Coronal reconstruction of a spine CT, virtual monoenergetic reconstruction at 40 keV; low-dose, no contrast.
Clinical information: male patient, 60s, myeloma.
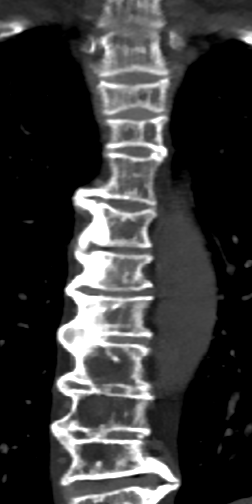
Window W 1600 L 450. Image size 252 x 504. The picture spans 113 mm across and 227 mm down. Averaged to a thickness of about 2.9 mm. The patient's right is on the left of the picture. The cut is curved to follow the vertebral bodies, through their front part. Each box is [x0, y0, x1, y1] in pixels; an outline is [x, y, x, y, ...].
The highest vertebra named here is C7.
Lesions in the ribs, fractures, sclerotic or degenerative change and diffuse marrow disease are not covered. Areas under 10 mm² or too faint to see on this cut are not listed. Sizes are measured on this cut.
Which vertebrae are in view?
The image shows C7 to T11.
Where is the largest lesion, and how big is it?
30 x 15 mm osteolytic lesion, outline [85, 395, 133, 399, 134, 419, 130, 423, 122, 423, 116, 421, 112, 415, 105, 423, 96, 427, 86, 426, 77, 419, 71, 418, 81, 397].
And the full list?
- 10 x 4 mm osteolytic lesion, at [111, 36, 132, 47].
- 4 x 3 mm osteolytic lesion, at [139, 92, 147, 99].
- 7 x 4 mm osteolytic lesion, at [150, 89, 158, 102].
- 8 x 5 mm osteolytic lesion, in 2 parts (size of the first), [143, 125, 155, 141] and [117, 129, 134, 139].
- 12 x 7 mm osteolytic lesion, in 2 parts (size of the first), [127, 177, 147, 197] and [129, 162, 142, 174].
- 17 x 9 mm osteolytic lesion, at [110, 218, 143, 238].
- 14 x 7 mm osteolytic lesion, at [104, 307, 132, 323].
- 25 x 16 mm osteolytic lesion, outline [99, 347, 102, 347, 104, 353, 115, 362, 120, 360, 116, 353, 117, 350, 123, 352, 132, 361, 132, 372, 128, 378, 134, 382, 132, 384, 121, 382, 98, 383, 88, 374, 84, 361, 95, 356].
- 30 x 15 mm osteolytic lesion, outline [85, 395, 133, 399, 134, 419, 130, 423, 122, 423, 116, 421, 112, 415, 105, 423, 96, 427, 86, 426, 77, 419, 71, 418, 81, 397].
- 21 x 13 mm osteolytic lesion, at [81, 443, 124, 472].